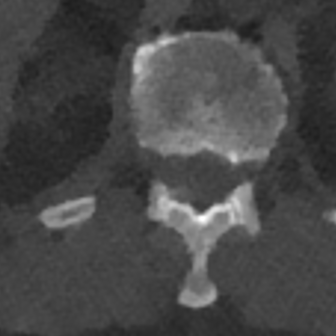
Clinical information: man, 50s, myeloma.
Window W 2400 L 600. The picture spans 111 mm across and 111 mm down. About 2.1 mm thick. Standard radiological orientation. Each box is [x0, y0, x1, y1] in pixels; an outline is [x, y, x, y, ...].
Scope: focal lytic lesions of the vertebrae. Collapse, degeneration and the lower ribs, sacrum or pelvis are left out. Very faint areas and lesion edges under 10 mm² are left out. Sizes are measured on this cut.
Spine CT, axial close-up, virtual monoenergetic reconstruction at 40 keV; non-contrast, dual-layer spectral CT.
Region: thoracic and lumbar spine.
The vertebra's cross-section is at [131, 32, 286, 231].
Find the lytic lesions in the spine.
No focal lytic lesion is marked on this image.